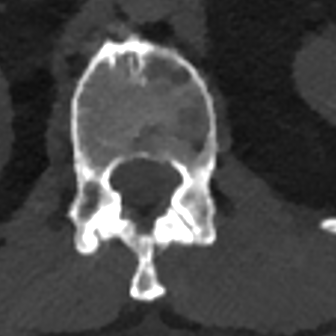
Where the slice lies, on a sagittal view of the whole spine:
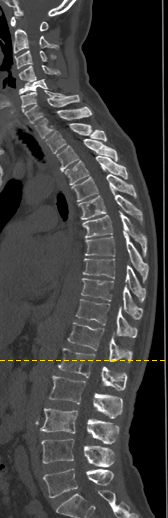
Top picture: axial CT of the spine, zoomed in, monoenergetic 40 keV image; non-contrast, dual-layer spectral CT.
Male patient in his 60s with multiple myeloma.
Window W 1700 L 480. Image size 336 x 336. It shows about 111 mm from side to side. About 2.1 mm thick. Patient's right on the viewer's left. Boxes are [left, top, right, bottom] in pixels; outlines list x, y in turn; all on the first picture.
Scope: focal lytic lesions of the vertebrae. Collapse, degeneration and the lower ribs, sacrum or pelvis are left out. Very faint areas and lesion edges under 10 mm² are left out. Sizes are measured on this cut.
Levels in the slice: T12 and L1.
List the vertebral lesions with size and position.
9 x 4 mm osteolytic lesion, at [83, 187, 97, 213]. Osteolytic lesion, 6 x 4 mm, at [172, 70, 188, 83].
Total: two osteolytic lesions. Largest: 9 x 4 mm.